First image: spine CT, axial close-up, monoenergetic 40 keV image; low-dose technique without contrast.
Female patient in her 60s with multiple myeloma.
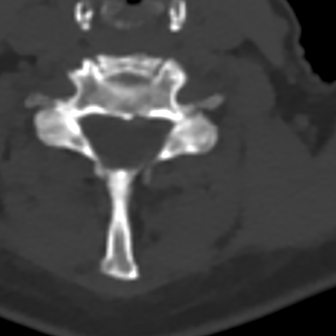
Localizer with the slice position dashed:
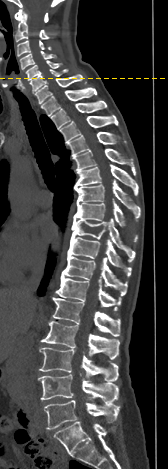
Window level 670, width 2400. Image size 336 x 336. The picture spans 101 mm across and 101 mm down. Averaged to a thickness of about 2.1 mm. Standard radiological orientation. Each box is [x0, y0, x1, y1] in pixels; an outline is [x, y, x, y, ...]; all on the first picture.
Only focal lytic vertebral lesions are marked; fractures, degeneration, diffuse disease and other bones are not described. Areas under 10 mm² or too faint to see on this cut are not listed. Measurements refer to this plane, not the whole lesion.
The slice cuts parts of C5, C6 and C7.
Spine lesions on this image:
No focal lytic lesion is marked on this image.